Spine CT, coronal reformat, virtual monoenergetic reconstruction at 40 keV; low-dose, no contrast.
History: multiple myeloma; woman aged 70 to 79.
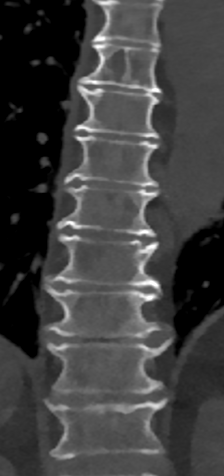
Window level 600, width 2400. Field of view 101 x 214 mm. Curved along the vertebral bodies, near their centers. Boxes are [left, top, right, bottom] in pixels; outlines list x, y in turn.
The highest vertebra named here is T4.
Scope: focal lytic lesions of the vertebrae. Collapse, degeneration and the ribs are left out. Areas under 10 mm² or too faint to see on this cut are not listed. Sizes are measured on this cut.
Vertebrae in view: T4 to T12.
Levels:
T4: [94, 0, 162, 45]; T5: [79, 44, 160, 92]; T6: [76, 86, 158, 136]; T7: [66, 136, 155, 185]; T8: [58, 186, 155, 235]; T9: [47, 236, 160, 291]; T10: [47, 288, 160, 336]; T11: [47, 341, 168, 392]; T12: [47, 399, 166, 458]
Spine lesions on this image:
Focal lytic lesion, 4 x 2 mm, at [146, 18, 151, 27]. Focal lytic lesion, 16 x 9 mm, seen as 2 separate areas, of which the first was measured, [103, 50, 125, 81] and [131, 58, 143, 78]. Focal lytic lesion, 8 x 6 mm, at [88, 144, 102, 161]. Focal lytic lesion, 6 x 4 mm, at [124, 197, 133, 209]. 14 x 9 mm focal lytic lesion, at [75, 247, 106, 266].
Summary: five focal lytic lesions. Largest: 16 x 9 mm.